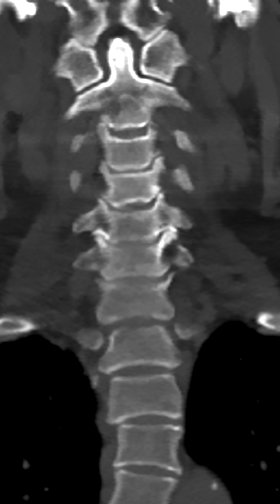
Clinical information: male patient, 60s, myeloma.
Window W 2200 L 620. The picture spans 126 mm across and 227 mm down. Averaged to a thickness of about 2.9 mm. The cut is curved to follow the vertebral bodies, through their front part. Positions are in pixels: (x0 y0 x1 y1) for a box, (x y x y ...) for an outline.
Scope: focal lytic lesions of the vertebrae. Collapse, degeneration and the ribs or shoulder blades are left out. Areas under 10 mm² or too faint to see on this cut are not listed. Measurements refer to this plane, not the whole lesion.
Coronal CT reformat of the spine, virtual monoenergetic reconstruction at 40 keV; non-contrast, dual-layer spectral CT.
The image shows C1 to T4.
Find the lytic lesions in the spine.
| Finding | Size | Location |
|---|---|---|
| osteolytic lesion | 12 mm | (100 90 119 115) |